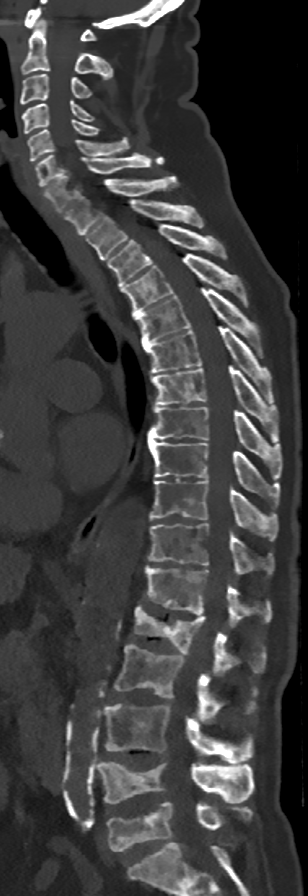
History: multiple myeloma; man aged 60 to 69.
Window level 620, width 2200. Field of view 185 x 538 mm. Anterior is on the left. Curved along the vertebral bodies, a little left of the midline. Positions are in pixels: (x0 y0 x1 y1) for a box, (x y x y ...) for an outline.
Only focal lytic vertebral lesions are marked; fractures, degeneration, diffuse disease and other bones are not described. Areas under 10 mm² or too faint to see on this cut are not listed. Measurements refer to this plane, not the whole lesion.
Sagittal reconstruction of a spine CT, 40 keV virtual monoenergetic image; unenhanced low-dose dual-energy scan.
The image shows C1 to L5.
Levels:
C1: (25 8 95 41)
C2: (22 30 112 79)
C3: (20 73 90 104)
C4: (22 100 93 132)
C5: (27 119 99 161)
C6: (35 138 129 186)
C7: (44 154 151 212)
T1: (64 177 177 234)
T2: (87 200 203 259)
T3: (108 225 225 286)
T4: (121 254 247 314)
T5: (135 288 262 357)
T6: (144 326 273 403)
T7: (152 366 278 441)
T8: (149 407 281 478)
T9: (148 435 279 504)
T10: (150 481 278 539)
T11: (148 523 274 573)
T12: (145 567 271 625)
L1: (134 606 265 674)
L2: (114 645 253 722)
L3: (105 705 252 763)
L4: (98 763 253 802)
L5: (106 804 250 851)
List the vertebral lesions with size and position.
| Label | Size on this cut | Position |
|---|---|---|
| focal osteolytic lesion | 6 mm | (33 44 37 53) |
| focal osteolytic lesion | 7 mm | (25 89 32 99) |
| focal osteolytic lesion | 8 mm | (39 166 47 178) |
| focal osteolytic lesion | 11 mm | (132 291 144 306) |
| focal osteolytic lesion | 14 mm | (155 272 164 294) |
| focal osteolytic lesion | 8 mm | (152 318 160 331) |
| focal osteolytic lesion | 6 mm | (177 314 182 322) |
| focal osteolytic lesion | 7 mm | (185 336 191 346) |
| focal osteolytic lesion | 6 mm | (170 394 178 400) |
| focal osteolytic lesion | 9 mm | (194 379 201 392) |
| focal osteolytic lesion | 16 mm | (163 412 183 432) |
| focal osteolytic lesion | 22 mm | (160 447 193 472) |
| focal osteolytic lesion | 24 mm | (160 484 192 512) |
| focal osteolytic lesion | 17 mm | seen as 2 separate areas, of which the first was measured, (113 718 131 745) and (150 716 160 741) |
| focal osteolytic lesion | 6 mm | seen as 2 separate areas, of which the first was measured, (125 786 134 790) and (105 770 111 777) |
| focal osteolytic lesion | 22 mm | outline (112 822 121 822 126 826 133 822 137 822 139 824 142 824 144 827 143 830 141 830 139 833 134 833 131 836 123 836 119 834 115 837 116 844 114 844 111 842 111 838 114 836 114 828 110 826) |